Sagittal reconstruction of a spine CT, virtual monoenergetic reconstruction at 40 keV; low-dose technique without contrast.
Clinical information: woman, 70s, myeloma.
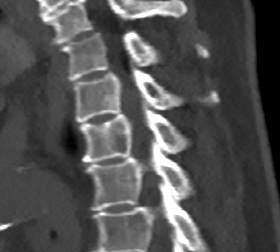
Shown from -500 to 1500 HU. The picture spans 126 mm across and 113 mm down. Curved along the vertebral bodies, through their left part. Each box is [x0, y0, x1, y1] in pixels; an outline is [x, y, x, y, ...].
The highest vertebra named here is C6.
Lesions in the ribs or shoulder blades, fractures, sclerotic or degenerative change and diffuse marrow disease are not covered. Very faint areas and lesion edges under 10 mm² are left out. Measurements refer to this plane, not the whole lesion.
Levels shown: C6 to T5.
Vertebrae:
C6: [37, 0, 68, 18]
C7: [44, 0, 186, 42]
T1: [62, 31, 207, 79]
T2: [74, 70, 213, 121]
T3: [80, 112, 186, 161]
T4: [87, 144, 192, 210]
T5: [95, 188, 206, 251]
Recorded lesions:
6 mm focal osteolytic lesion, at [146, 85, 157, 95]. 8 mm focal osteolytic lesion, at [116, 136, 124, 151].
In all, two focal osteolytic lesions on this image. The largest measures 8 mm.